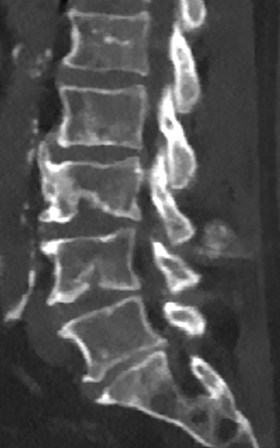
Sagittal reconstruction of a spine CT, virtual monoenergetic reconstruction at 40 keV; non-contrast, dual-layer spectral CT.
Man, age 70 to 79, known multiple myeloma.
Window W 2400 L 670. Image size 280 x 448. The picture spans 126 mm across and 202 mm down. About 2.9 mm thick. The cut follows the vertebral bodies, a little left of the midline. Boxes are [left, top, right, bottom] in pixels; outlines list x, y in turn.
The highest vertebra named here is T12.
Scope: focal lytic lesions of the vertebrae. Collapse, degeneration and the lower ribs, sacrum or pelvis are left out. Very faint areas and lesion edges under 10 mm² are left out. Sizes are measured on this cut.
The image shows T12 to L5.
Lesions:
Focal lytic lesion, 8 mm, at [75, 51, 91, 63]. Focal lytic lesion, 10 mm, at [68, 92, 84, 114]. 12 mm focal lytic lesion, at [81, 241, 104, 260].
In all, three focal lytic lesions on this image.